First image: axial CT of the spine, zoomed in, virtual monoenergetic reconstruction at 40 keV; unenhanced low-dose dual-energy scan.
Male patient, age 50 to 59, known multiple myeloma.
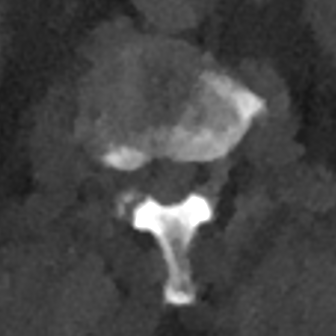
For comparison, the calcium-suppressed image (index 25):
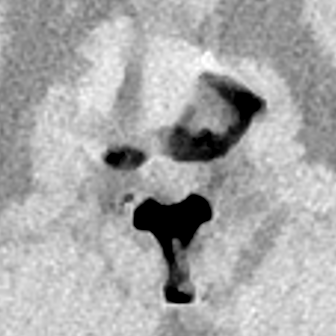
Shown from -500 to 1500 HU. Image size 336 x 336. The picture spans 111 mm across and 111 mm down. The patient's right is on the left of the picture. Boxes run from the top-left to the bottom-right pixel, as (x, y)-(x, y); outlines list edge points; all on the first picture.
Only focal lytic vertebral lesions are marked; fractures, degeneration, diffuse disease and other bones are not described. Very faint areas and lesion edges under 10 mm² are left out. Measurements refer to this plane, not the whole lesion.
Lumbar spine.
The vertebra's cross-section is at (104, 73)-(263, 305).
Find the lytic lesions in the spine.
No lytic lesion was outlined on this cut.